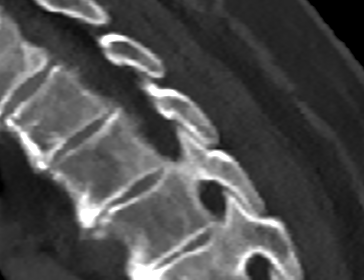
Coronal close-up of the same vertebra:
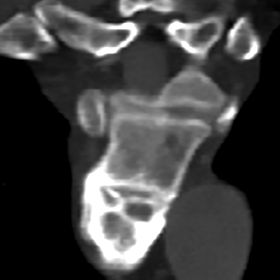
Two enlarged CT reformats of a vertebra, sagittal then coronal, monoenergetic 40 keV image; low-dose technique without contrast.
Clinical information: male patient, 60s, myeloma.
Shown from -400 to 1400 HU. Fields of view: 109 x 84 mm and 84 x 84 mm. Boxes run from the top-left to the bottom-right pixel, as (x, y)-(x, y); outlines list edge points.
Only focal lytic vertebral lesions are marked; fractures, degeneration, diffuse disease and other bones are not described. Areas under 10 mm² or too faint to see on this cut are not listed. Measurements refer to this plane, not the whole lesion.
Region: thoracic spine.
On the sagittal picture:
Focal osteolytic lesion, 1.5 x 0.8 cm, outline (96, 148) (109, 153) (117, 163) (117, 172) (111, 181) (111, 189) (104, 196) (100, 196) (95, 190) (92, 180) (92, 152).
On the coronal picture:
Focal osteolytic lesion, 1.5 x 0.8 cm, outline (169, 134) (175, 136) (179, 142) (184, 141) (184, 157) (175, 162) (174, 177) (167, 184) (163, 184) (160, 177) (153, 176) (153, 168) (159, 157) (159, 147). Focal osteolytic lesion, 0.7 x 0.3 cm, at (127, 203)-(150, 214).
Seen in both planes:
The lesion at (92, 148)-(117, 196) (sagittal) is the one at (153, 134)-(184, 184) (coronal).